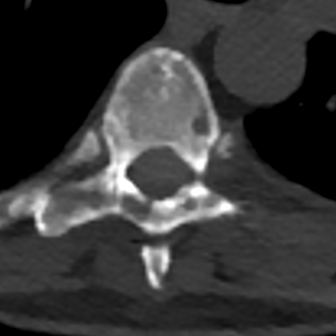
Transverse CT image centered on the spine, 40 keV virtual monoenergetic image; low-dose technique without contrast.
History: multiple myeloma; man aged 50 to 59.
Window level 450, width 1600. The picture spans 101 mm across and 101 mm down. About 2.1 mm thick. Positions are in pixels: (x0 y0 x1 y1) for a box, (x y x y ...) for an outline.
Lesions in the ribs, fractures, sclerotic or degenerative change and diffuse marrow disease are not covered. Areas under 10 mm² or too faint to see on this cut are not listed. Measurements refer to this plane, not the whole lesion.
The slice lies in the thoracic spine.
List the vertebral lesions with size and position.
Osteolytic lesion, 6 x 3 mm, at (129 201 148 213).
Osteolytic lesion, 8 x 5 mm, outline (204 111 209 127 206 134 201 135 191 125 195 117).